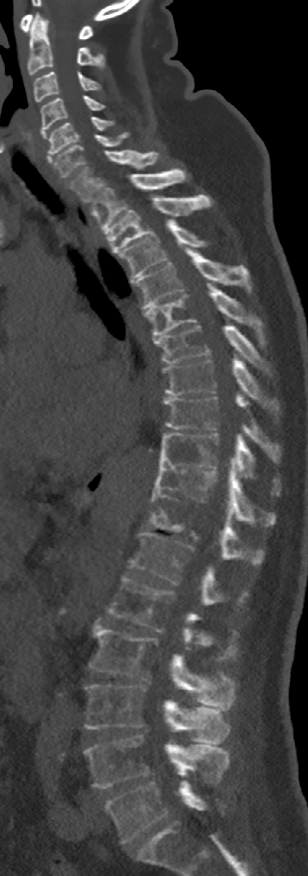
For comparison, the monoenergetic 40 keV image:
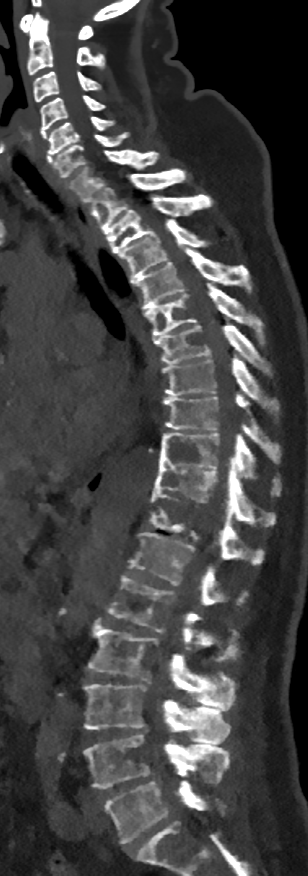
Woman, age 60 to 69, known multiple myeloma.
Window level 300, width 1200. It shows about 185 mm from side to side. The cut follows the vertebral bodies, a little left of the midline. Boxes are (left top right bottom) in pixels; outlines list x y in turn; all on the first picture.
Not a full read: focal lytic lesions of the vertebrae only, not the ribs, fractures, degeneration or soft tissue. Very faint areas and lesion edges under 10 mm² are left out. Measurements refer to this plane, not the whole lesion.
First image: sagittal reconstruction of a spine CT, monoenergetic 80 keV image; low-dose, no contrast.
Vertebrae in view: C1 to L5.
Vertebrae:
C1: (20 15 92 39); C2: (28 16 104 74); C3: (33 72 100 101); C4: (41 95 105 134); C5: (43 117 113 154); C6: (48 132 128 177); C7: (69 150 157 201); T1: (92 168 185 232); T2: (106 195 211 252); T3: (119 221 204 279); T4: (134 249 252 309); T5: (144 284 265 346); T6: (154 324 271 375); T7: (163 357 279 416); T8: (164 395 280 460); T9: (160 433 279 494); T10: (154 460 275 527); T11: (150 492 263 563); T12: (130 533 247 604); L1: (108 577 237 658); L2: (88 623 234 709); L3: (85 685 229 743); L4: (84 736 227 787); L5: (106 781 204 842)
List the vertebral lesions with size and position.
Osteolytic lesion, 0.7 x 0.4 cm, at (71 149 80 159).
Osteolytic lesion, 1.2 x 0.6 cm, at (97 203 107 222).
Osteolytic lesion, 1.4 x 0.5 cm, at (116 229 134 245).
Osteolytic lesion, 1.2 x 0.6 cm, at (134 252 144 270).
Osteolytic lesion, 1.6 x 1.1 cm, seen as 2 separate areas, of which the first was measured, (172 299 193 319) and (157 313 165 330).
Osteolytic lesion, 1.3 x 0.9 cm, at (186 332 206 347).
Osteolytic lesion, 2.2 x 1.5 cm, seen as 2 separate areas, of which the first was measured, (167 437 200 462) and (209 440 214 452).
Osteolytic lesion, 1.1 x 0.9 cm, at (161 472 178 487).
Osteolytic lesion, 0.4 x 0.3 cm, at (255 512 261 517).
Osteolytic lesion, 2.9 x 1.5 cm, outline (159 498 192 505 195 509 193 513 193 522 195 527 193 529 189 529 183 522 172 524 164 509 161 508 159 512 157 512 154 509 154 503).
Osteolytic lesion, 3.4 x 1.6 cm, outline (123 588 132 594 138 593 142 596 147 596 152 601 163 602 167 605 169 607 169 614 165 626 156 627 149 624 149 621 154 614 154 609 151 605 138 612 134 612 130 609 126 604 126 598 121 593).
Osteolytic lesion, 1.8 x 1.1 cm, seen as 2 separate areas, of which the first was measured, (110 641 139 658) and (141 644 154 668).
Osteolytic lesion, 1.2 x 0.6 cm, seen as 2 separate areas, of which the first was measured, (110 689 120 708) and (93 697 104 710).
Osteolytic lesion, 2.3 x 1.6 cm, at (108 744 141 772).